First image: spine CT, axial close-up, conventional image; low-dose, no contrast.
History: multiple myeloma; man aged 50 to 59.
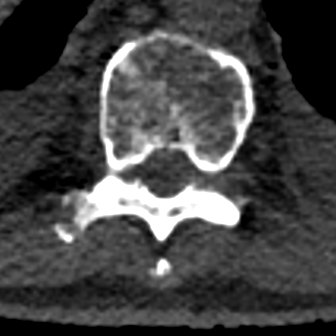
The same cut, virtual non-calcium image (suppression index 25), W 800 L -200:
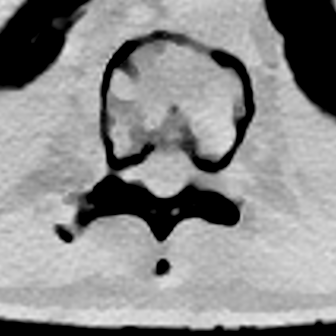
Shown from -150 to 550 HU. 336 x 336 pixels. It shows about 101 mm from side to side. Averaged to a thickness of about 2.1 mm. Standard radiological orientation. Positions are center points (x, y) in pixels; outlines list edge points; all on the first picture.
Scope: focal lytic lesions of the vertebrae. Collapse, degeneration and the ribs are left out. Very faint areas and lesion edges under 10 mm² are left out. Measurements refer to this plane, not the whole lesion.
Thoracic spine.
The slice passes through T10.
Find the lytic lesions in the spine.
- Focal osteolytic lesion, 41 x 23 mm, seen as 4 separate areas, of which the first was measured, outline (147, 43) (153, 53) (161, 55) (169, 43) (188, 46) (194, 56) (208, 56) (209, 65) (225, 69) (226, 76) (241, 85) (242, 93) (232, 102) (229, 118) (235, 136) (225, 153) (199, 149) (206, 141) (196, 131) (192, 115) (167, 95) (169, 86) (162, 78) (139, 80) (141, 70) (133, 56), center (120, 131), center (155, 115) and center (122, 85).